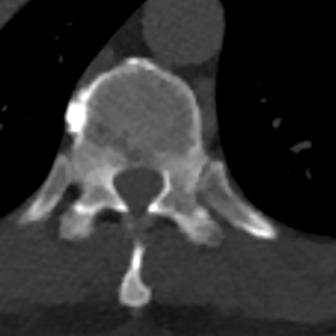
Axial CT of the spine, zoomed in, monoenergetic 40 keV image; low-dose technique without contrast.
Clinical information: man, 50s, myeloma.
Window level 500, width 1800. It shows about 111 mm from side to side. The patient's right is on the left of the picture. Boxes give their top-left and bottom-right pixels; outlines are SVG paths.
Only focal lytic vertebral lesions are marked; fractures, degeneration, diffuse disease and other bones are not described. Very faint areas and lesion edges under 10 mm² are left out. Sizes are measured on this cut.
Thoracic spine.
Vertebra: x1=60 y1=58 x2=221 y2=243.
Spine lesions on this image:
[{"label": "focal lytic lesion", "size": "15 mm", "location": "x1=86 y1=120 x2=127 y2=151"}]